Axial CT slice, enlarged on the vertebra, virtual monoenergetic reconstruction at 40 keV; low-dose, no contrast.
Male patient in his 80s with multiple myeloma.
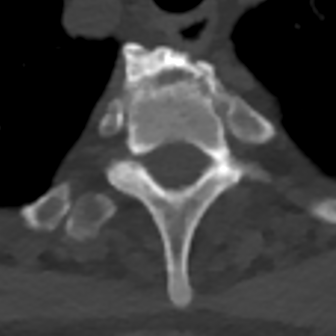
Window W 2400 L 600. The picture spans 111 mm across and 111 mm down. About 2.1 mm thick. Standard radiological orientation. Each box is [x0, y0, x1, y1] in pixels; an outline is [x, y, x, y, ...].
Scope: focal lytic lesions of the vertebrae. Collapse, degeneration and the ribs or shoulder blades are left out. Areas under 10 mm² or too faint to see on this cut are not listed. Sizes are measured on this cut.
Region: thoracic spine.
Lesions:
No lytic lesion was outlined on this cut.